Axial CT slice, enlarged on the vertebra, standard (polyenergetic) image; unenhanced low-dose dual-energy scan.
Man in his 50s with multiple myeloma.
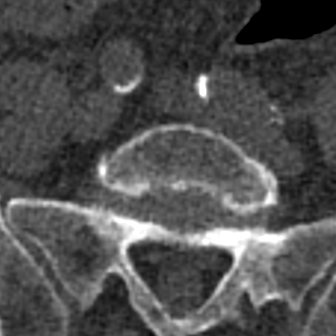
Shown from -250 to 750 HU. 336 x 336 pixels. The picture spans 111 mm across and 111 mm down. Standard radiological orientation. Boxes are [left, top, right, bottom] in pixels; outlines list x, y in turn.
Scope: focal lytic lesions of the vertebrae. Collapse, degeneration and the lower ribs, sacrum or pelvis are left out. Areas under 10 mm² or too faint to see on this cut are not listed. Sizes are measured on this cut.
The slice lies in the lumbar spine.
The slice passes through L5.
Vertebra: [96, 124, 276, 212].
Lesions:
No lytic lesion was outlined on this cut.